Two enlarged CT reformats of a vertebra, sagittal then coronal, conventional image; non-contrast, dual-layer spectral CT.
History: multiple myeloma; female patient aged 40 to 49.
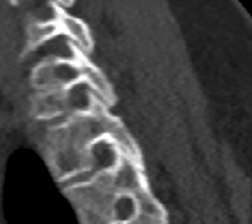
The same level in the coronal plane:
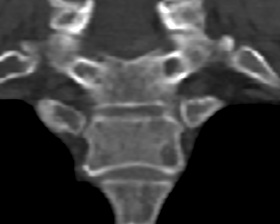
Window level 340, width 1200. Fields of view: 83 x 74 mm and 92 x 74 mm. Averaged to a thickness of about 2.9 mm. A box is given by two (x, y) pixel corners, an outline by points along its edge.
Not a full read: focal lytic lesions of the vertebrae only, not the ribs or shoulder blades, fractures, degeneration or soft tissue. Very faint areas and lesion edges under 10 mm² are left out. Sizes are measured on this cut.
Region: cervical and thoracic spine.
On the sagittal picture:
[{"label": "focal osteolytic lesion", "size": "7 by 5 mm", "location": "(53, 64)-(75, 79)"},
{"label": "focal osteolytic lesion", "size": "8 by 6 mm", "location": "outline (67, 148) (75, 150) (78, 162) (69, 170) (63, 170) (59, 166) (59, 152)"}]
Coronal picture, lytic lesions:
[{"label": "focal osteolytic lesion", "size": "6 by 3 mm", "location": "(166, 58)-(176, 73)"},
{"label": "focal osteolytic lesion", "size": "7 by 5 mm", "location": "(161, 143)-(177, 164)"},
{"label": "focal osteolytic lesion", "size": "9 by 3 mm", "location": "(141, 194)-(151, 221)"}]
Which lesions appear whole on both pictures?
Sagittal (53, 64)-(75, 79) matches coronal (166, 58)-(176, 73); AP 7 mm, transverse 3 mm, craniocaudal 5 mm.
Sagittal (59, 148)-(78, 170) matches coronal (161, 143)-(177, 164); AP 6 mm, transverse 5 mm, craniocaudal 7 mm.